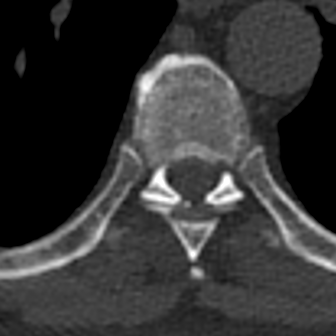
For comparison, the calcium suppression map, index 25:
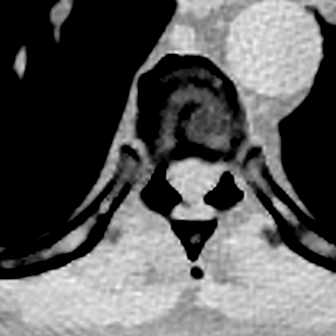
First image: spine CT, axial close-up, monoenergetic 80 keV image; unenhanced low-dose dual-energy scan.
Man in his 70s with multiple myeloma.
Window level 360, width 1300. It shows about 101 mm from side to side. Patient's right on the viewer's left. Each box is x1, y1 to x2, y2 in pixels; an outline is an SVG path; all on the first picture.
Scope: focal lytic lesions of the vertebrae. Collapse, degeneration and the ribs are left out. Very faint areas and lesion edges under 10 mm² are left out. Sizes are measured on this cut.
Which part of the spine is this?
The slice lies in the thoracic spine.
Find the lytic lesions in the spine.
No lytic lesion was outlined on this cut.